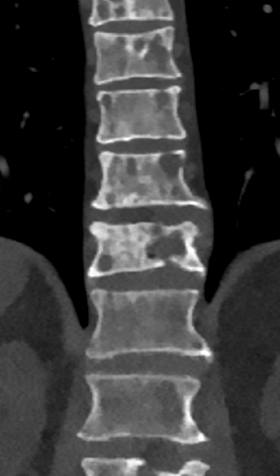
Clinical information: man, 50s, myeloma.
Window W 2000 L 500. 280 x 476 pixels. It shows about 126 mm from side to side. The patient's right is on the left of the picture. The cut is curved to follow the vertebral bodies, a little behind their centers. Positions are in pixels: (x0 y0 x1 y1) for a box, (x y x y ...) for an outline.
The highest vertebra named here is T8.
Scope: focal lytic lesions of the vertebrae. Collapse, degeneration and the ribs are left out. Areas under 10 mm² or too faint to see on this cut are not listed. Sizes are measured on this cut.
Coronal reconstruction of a spine CT, virtual monoenergetic reconstruction at 40 keV; non-contrast, dual-layer spectral CT.
Levels shown: T8 to L3.
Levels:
T8: (90 0 172 25)
T9: (94 26 180 83)
T10: (97 87 186 143)
T11: (92 151 206 208)
T12: (88 221 204 276)
L1: (86 290 211 357)
L2: (77 374 204 443)
L3: (81 458 208 475)
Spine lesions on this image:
Focal lytic lesion, partly visible, at (97 0 109 18). Focal lytic lesion, 0.4 x 0.4 cm, at (115 8 123 16). Focal lytic lesion, 1.6 x 1.1 cm, seen as 2 separate areas, of which the first was measured, (145 36 169 71) and (134 39 145 49). 0.7 x 0.5 cm focal lytic lesion, at (101 94 111 109). 1.2 x 0.7 cm focal lytic lesion, at (155 91 171 116). 0.5 x 0.4 cm focal lytic lesion, at (105 194 115 203). Focal lytic lesion, 0.8 x 0.4 cm, at (126 158 135 174). 1.2 x 1.1 cm focal lytic lesion, at (158 153 184 178). Focal lytic lesion, 0.6 x 0.4 cm, at (171 187 182 197). Focal lytic lesion, 0.8 x 0.7 cm, at (98 255 113 270). Focal lytic lesion, 1.8 x 1.0 cm, at (147 234 185 258). 1.0 x 0.7 cm focal lytic lesion, at (166 306 187 320). 1.0 x 0.4 cm focal lytic lesion, at (101 400 123 408). Partly visible focal lytic lesion, at (136 466 155 475).
Total: 14 focal lytic lesions.